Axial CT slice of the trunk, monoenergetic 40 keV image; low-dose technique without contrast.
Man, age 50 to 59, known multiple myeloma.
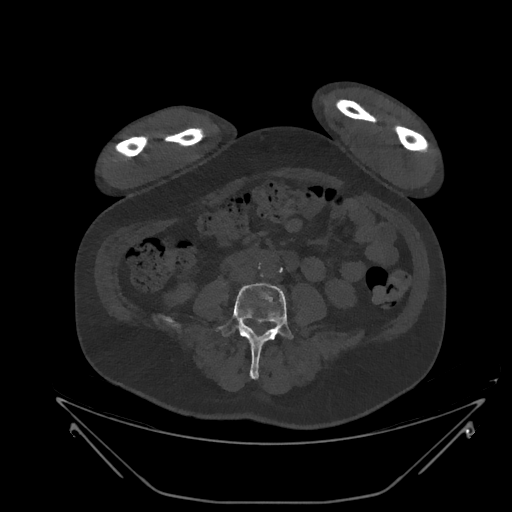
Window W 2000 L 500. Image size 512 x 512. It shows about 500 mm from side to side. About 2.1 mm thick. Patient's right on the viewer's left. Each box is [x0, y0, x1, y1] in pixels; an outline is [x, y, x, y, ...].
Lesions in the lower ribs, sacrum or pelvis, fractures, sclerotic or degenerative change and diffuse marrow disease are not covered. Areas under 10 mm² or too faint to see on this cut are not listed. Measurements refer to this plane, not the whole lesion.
Region: lumbar spine.
Vertebra: [217, 283, 292, 378].
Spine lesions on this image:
Focal osteolytic lesion, 19 x 9 mm, in 2 parts (size of the first), [265, 286, 279, 301] and [277, 302, 282, 316].
Total: one focal osteolytic lesion.